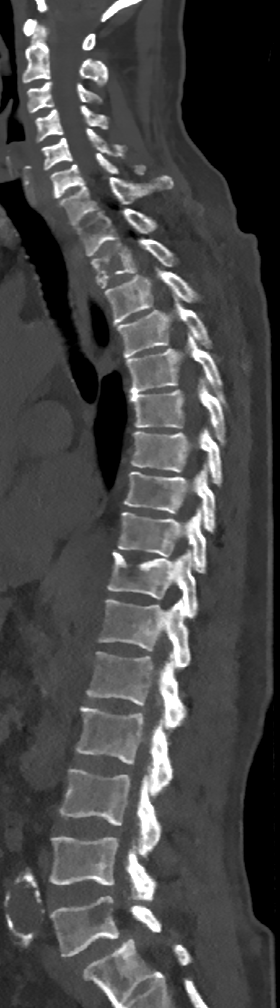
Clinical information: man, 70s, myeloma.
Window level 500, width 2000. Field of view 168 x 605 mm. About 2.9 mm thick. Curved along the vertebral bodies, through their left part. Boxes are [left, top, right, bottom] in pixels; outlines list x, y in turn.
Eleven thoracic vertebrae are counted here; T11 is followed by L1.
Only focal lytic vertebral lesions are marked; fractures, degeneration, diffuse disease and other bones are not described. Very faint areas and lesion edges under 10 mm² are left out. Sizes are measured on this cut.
Spine CT, sagittal reformat, 40 keV virtual monoenergetic image; unenhanced low-dose dual-energy scan.
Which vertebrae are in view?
Vertebrae in view: C1 to L5.
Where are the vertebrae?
C1: [24, 19, 94, 49]
C2: [22, 28, 107, 84]
C3: [27, 82, 101, 112]
C4: [35, 105, 108, 141]
C5: [42, 129, 125, 169]
C6: [51, 154, 145, 197]
C7: [60, 176, 172, 224]
T1: [77, 209, 154, 254]
T2: [92, 239, 174, 288]
T3: [105, 271, 194, 322]
T4: [118, 303, 210, 357]
T5: [126, 335, 224, 400]
T6: [131, 380, 225, 443]
T7: [131, 430, 221, 483]
T8: [123, 471, 215, 530]
T9: [118, 511, 205, 572]
T10: [107, 553, 197, 617]
T11: [99, 600, 189, 666]
L1: [87, 652, 184, 726]
L2: [76, 709, 171, 795]
L3: [60, 769, 159, 856]
L4: [50, 837, 155, 900]
L5: [50, 897, 161, 956]
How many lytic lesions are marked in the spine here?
Four focal lytic lesions.
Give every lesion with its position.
0.5 x 0.3 cm focal lytic lesion, at [30, 54, 36, 61].
0.8 x 0.6 cm focal lytic lesion, at [83, 224, 94, 233].
1.5 x 1.0 cm focal lytic lesion, at [100, 254, 123, 274].
1.7 x 1.1 cm focal lytic lesion, at [89, 903, 109, 925].